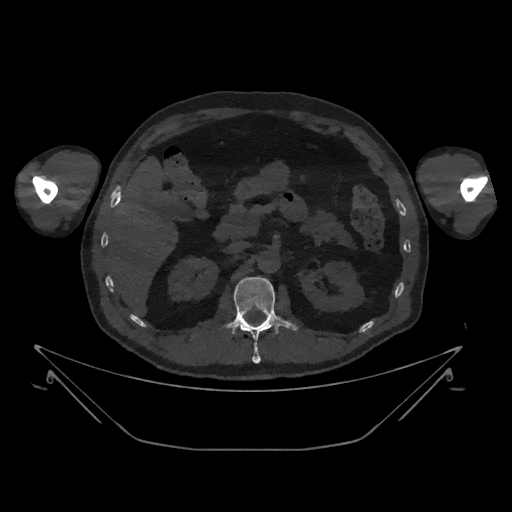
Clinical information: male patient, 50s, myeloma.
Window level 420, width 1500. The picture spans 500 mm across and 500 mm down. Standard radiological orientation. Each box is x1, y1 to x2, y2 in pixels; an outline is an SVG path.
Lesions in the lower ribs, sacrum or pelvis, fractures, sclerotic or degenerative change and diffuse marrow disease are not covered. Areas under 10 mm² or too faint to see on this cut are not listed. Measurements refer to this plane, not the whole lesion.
Axial CT slice of the trunk, 40 keV virtual monoenergetic image; unenhanced low-dose dual-energy scan.
Region: lumbar spine.
The vertebra's cross-section is at x1=226 y1=277 x2=297 y2=362.
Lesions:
No lytic lesion was outlined on this cut.